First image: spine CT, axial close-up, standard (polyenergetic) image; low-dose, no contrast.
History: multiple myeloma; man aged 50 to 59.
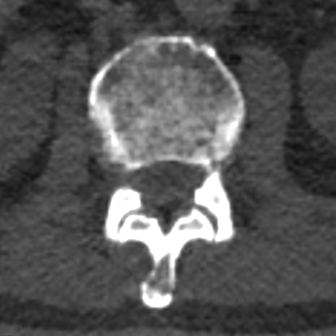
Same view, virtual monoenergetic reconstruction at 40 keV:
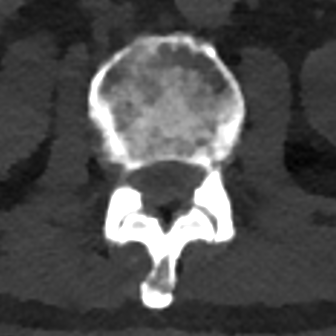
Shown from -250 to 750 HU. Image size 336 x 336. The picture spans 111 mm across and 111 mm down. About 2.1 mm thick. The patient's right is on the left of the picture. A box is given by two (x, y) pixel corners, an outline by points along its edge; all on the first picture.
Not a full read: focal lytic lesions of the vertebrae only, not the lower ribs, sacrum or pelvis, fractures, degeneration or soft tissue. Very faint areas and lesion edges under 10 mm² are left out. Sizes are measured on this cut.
The slice lies in the lumbar spine.
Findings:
| Label | Size on this cut | Position |
|---|---|---|
| osteolytic lesion | 26 by 10 mm | seen as 2 separate areas, of which the first was measured, outline (163, 45) (170, 46) (173, 51) (185, 46) (193, 54) (201, 54) (210, 59) (226, 82) (225, 93) (215, 95) (211, 85) (205, 82) (195, 70) (190, 68) (184, 70) (179, 65) (161, 64) (160, 48) and (103, 68)-(119, 93) |